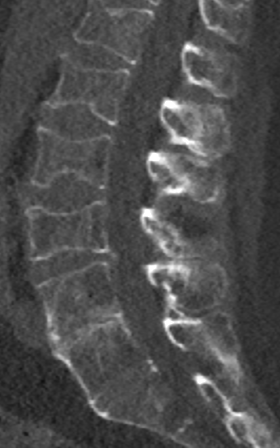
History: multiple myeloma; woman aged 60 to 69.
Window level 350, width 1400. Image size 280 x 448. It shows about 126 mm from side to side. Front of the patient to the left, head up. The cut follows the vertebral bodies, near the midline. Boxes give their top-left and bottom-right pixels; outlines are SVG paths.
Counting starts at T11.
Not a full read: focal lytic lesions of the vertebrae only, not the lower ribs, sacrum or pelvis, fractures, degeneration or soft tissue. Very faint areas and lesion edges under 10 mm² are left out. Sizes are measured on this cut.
Spine CT, sagittal reformat, conventional reconstruction; low-dose technique without contrast.
Vertebrae in view: T11 to L5.
Recorded lesions:
16 x 9 mm osteolytic lesion, at x1=35 y1=215 x2=56 y2=249. 10 x 4 mm osteolytic lesion, at x1=92 y1=221 x2=101 y2=241. 21 x 16 mm osteolytic lesion, seen as 2 separate areas, of which the first was measured, x1=80 y1=267 x2=115 y2=310 and x1=60 y1=297 x2=71 y2=311. Osteolytic lesion, 12 x 7 mm, at x1=119 y1=344 x2=143 y2=364. 6 x 3 mm osteolytic lesion, at x1=214 y1=316 x2=225 y2=323.
Summary: five osteolytic lesions. Largest: 21 x 16 mm.